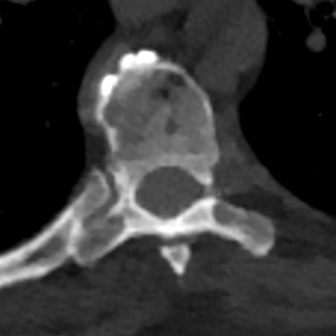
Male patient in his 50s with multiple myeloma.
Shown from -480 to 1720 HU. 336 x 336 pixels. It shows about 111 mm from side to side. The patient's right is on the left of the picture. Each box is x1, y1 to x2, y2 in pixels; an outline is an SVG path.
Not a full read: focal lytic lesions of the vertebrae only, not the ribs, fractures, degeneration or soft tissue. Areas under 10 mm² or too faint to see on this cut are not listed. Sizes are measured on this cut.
Spine CT, axial close-up, virtual monoenergetic reconstruction at 40 keV; non-contrast, dual-layer spectral CT.
Thoracic spine.
Vertebra: x1=73 y1=51 x2=273 y2=263.
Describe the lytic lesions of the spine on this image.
- 7 by 3 mm focal lytic lesion, in 2 parts (size of the first), x1=150 y1=87 x2=170 y2=97 and x1=168 y1=73 x2=184 y2=85.
- 6 by 4 mm focal lytic lesion, at x1=165 y1=116 x2=178 y2=133.